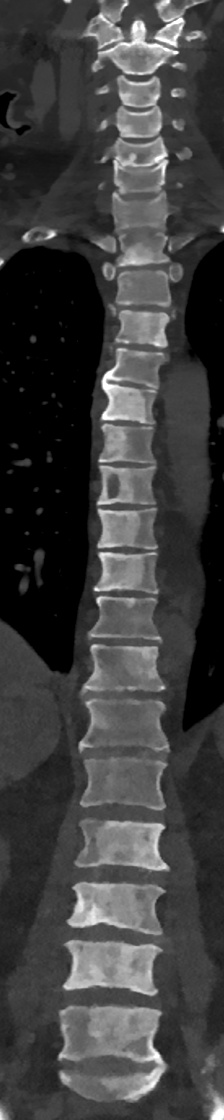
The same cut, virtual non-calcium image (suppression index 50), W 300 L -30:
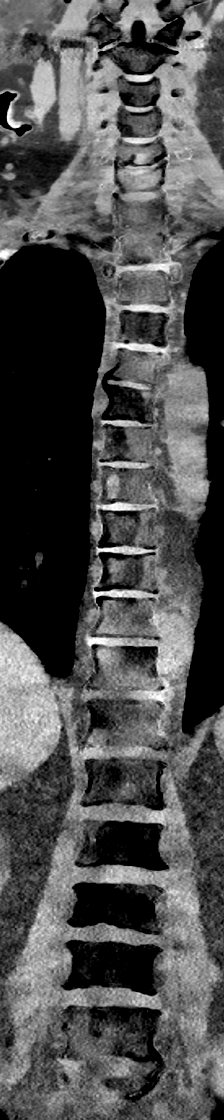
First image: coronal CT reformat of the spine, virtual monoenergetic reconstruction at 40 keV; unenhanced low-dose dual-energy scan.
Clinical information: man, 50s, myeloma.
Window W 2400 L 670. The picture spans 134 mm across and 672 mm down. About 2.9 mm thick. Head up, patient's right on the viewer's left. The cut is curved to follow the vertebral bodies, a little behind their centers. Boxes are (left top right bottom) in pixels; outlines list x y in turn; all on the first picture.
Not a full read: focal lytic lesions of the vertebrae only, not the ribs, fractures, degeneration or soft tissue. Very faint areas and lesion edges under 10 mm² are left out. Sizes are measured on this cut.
The image shows C1 to L5.
Lesions:
5 by 4 mm lytic lesion, at (137 156 144 162). Lytic lesion, 8 by 7 mm, at (123 233 134 245). 9 by 5 mm lytic lesion, at (148 230 162 239). Lytic lesion, 15 by 8 mm, at (108 474 120 497). 5 by 3 mm lytic lesion, at (88 738 95 742). Lytic lesion, 4 by 3 mm, at (90 837 95 843).
Total: six lytic lesions. Largest: 15 by 8 mm.